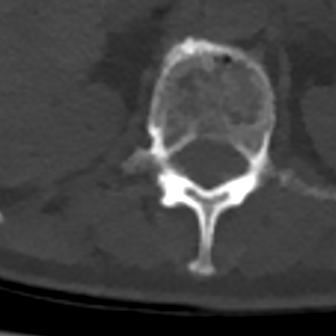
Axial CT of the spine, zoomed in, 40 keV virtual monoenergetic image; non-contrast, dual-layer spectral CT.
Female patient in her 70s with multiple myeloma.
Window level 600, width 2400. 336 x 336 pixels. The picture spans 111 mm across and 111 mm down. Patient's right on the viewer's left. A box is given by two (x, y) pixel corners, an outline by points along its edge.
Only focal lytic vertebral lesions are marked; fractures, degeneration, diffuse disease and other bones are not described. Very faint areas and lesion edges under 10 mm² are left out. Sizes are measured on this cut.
Region: thoracic spine.
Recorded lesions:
- 8 x 6 mm focal lytic lesion, at (175, 72)-(197, 91).
- 8 x 6 mm focal lytic lesion, at (178, 98)-(201, 117).
- 7 x 4 mm focal lytic lesion, at (230, 113)-(251, 124).